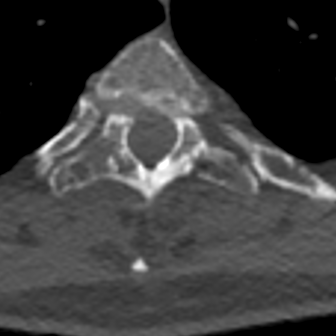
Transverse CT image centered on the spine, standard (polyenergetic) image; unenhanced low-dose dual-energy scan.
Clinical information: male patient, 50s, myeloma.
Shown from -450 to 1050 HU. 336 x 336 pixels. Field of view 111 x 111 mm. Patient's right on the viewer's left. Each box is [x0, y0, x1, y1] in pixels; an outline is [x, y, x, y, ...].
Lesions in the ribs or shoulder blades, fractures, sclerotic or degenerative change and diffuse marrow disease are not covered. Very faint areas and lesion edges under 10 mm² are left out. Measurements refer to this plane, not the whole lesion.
Thoracic spine.
Lesions:
6 x 3 mm lytic lesion, at [193, 91, 206, 105].